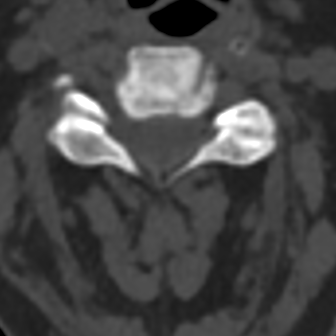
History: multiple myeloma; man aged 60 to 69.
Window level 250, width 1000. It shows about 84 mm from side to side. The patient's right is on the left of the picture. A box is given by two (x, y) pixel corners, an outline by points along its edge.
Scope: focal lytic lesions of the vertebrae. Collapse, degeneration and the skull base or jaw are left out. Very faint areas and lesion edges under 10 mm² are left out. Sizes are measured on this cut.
Axial CT of the spine, zoomed in, standard (polyenergetic) image; low-dose technique without contrast.
Region: cervical spine.
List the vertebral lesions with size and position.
No focal lytic lesion is marked on this image.